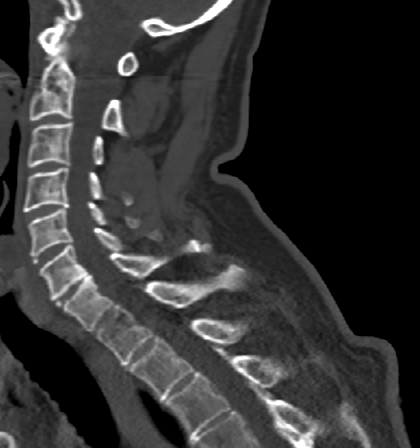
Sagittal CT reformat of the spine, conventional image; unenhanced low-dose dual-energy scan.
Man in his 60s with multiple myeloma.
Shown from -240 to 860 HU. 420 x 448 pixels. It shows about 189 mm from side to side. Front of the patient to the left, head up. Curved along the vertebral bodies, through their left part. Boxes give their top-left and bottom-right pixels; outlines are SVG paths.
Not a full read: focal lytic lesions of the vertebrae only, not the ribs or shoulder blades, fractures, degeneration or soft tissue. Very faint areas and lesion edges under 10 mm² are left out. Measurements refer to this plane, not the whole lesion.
Levels shown: C1 to T5.
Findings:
| Label | Size on this cut | Position |
|---|---|---|
| focal lytic lesion | 11 mm | x1=47 y1=76 x2=63 y2=97 |
| focal lytic lesion | 12 mm | x1=30 y1=179 x2=40 y2=204 |
| focal lytic lesion | 6 mm | x1=117 y1=313 x2=127 y2=324 |